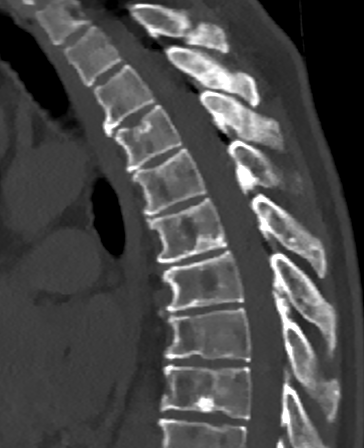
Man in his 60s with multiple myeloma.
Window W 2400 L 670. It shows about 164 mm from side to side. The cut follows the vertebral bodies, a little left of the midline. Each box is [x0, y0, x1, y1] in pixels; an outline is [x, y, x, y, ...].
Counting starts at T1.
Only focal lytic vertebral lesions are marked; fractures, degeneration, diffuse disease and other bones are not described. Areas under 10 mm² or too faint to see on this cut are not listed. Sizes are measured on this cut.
Sagittal reconstruction of a spine CT, monoenergetic 40 keV image; non-contrast, dual-layer spectral CT.
The image shows T1 to T10.
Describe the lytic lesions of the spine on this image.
Lytic lesion, 7 x 3 mm, at [159, 184, 167, 197]. Lytic lesion, 11 x 6 mm, at [181, 218, 196, 240]. 10 x 7 mm lytic lesion, at [201, 271, 216, 291]. 5 x 3 mm lytic lesion, at [184, 341, 193, 348]. Lytic lesion, 7 x 6 mm, seen as 2 separate areas, of which the first was measured, [177, 375, 190, 389] and [179, 395, 189, 405].
Total: five lytic lesions.